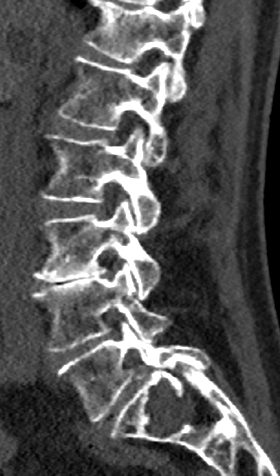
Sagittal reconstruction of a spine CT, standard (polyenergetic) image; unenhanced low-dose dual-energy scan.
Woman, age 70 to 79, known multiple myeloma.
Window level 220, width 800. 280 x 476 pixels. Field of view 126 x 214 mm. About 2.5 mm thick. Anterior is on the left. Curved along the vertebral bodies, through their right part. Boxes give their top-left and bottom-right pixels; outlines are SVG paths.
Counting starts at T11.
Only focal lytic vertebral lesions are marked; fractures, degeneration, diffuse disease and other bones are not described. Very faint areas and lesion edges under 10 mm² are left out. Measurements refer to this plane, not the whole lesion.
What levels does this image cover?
Vertebrae in view: T11 to L5.
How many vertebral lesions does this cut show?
Four focal lytic lesions.
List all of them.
- Focal lytic lesion, 6 x 3 mm, at x1=143 y1=23 x2=149 y2=36.
- Focal lytic lesion, 6 x 4 mm, at x1=77 y1=109 x2=90 y2=117.
- Focal lytic lesion, 7 x 5 mm, at x1=80 y1=160 x2=92 y2=175.
- Focal lytic lesion, 10 x 7 mm, at x1=59 y1=223 x2=79 y2=239.